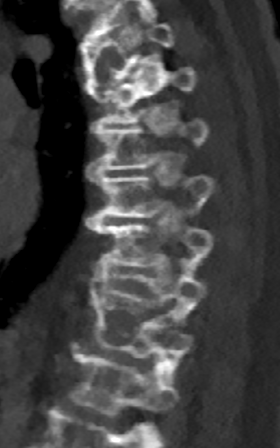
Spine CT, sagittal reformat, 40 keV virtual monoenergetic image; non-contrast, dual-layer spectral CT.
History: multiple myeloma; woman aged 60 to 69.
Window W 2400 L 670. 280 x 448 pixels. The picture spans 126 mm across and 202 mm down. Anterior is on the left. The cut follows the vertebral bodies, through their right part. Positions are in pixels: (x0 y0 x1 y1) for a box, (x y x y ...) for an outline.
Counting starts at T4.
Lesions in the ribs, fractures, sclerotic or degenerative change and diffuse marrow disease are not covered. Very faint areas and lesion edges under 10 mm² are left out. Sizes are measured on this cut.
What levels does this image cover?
The image shows T4 to L1.
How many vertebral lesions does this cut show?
Six osteolytic lesions.
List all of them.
- 15 mm osteolytic lesion, at (96 49 123 79).
- 11 mm osteolytic lesion, at (131 282 153 297).
- 25 mm osteolytic lesion, in 2 parts (size of the first), (103 309 146 349) and (155 330 173 346).
- 14 mm osteolytic lesion, at (92 368 119 392).
- 8 mm osteolytic lesion, at (125 386 142 396).
- Partly shown osteolytic lesion, at (63 424 102 447).